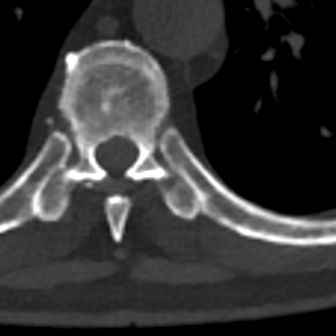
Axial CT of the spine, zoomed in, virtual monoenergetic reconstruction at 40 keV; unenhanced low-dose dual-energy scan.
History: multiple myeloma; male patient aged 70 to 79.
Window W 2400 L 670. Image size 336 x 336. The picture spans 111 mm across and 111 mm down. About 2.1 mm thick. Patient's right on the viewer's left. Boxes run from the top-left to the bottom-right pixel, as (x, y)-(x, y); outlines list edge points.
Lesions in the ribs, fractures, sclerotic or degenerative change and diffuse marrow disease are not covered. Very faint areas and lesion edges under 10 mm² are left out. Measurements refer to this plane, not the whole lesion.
The slice lies in the thoracic spine.
The vertebra's cross-section is at (36, 40)-(198, 220).
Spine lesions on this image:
No focal lytic lesion is marked on this image.